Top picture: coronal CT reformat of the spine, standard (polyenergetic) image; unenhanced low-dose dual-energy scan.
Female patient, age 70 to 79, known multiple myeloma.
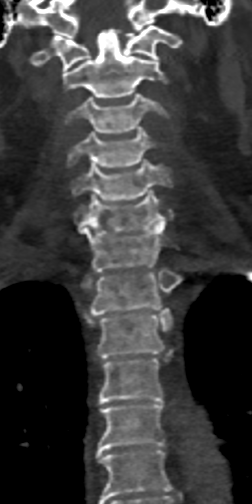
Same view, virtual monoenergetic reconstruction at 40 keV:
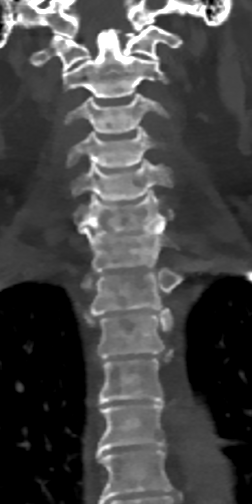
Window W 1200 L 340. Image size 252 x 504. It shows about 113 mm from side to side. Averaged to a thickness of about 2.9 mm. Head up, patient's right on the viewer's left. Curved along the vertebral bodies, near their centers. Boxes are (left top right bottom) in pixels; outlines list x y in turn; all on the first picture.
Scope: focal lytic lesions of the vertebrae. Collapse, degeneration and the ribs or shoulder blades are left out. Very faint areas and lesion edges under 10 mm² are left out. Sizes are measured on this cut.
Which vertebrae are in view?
Levels shown: C1 to T6.
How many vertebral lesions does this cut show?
Two osteolytic lesions.
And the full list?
- 9 by 6 mm osteolytic lesion, at (99 210 112 229).
- 8 by 4 mm osteolytic lesion, at (111 367 120 382).